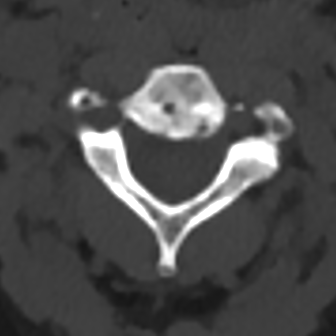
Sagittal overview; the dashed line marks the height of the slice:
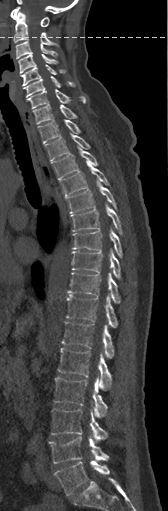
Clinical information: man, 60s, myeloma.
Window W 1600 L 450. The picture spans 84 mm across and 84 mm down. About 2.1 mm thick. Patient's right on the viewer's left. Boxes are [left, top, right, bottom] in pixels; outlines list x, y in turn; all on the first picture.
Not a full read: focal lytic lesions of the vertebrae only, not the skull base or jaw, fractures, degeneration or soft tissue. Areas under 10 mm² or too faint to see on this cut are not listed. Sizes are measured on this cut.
First image: axial CT slice, enlarged on the vertebra, 40 keV virtual monoenergetic image; low-dose technique without contrast.
Level: C2.
C2 lies at [71, 65, 291, 272].
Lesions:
No lytic lesion was outlined on this cut.